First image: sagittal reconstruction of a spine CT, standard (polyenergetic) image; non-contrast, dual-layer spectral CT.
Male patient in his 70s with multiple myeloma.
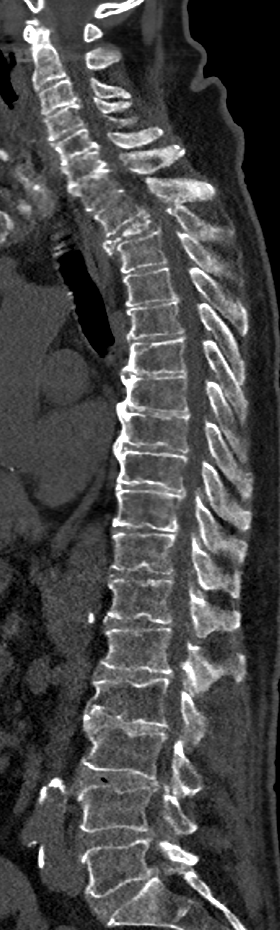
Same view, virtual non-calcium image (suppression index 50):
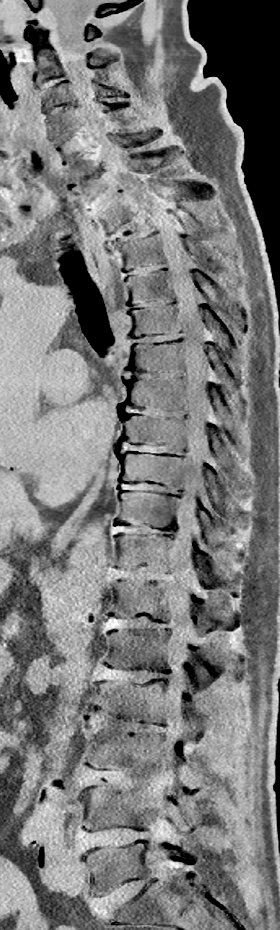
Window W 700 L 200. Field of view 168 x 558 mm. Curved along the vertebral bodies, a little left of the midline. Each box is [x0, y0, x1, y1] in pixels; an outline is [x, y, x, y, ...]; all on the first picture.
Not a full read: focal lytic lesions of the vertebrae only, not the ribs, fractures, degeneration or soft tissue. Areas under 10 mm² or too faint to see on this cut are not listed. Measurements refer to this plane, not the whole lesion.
Levels shown: C1 to L5.
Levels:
C1: [23, 20, 102, 42]
C2: [31, 22, 120, 90]
C3: [39, 77, 129, 114]
C4: [44, 97, 129, 139]
C5: [51, 116, 133, 165]
C6: [61, 127, 162, 189]
C7: [69, 145, 183, 210]
T1: [95, 177, 213, 235]
T2: [103, 204, 211, 253]
T3: [118, 230, 219, 274]
T4: [124, 268, 247, 332]
T5: [127, 301, 243, 383]
T6: [122, 338, 246, 420]
T7: [117, 374, 246, 461]
T8: [114, 408, 252, 497]
T9: [113, 446, 250, 529]
T10: [113, 485, 247, 561]
T11: [113, 533, 239, 597]
T12: [106, 579, 240, 636]
L1: [101, 629, 243, 694]
L2: [83, 679, 205, 744]
L3: [82, 726, 201, 795]
L4: [77, 785, 196, 832]
L5: [82, 840, 198, 897]
Spine lesions on this image:
- 12 by 8 mm focal lytic lesion, at [66, 136, 81, 152].
- 5 by 5 mm focal lytic lesion, at [74, 169, 81, 176].
- 13 by 6 mm focal lytic lesion, in 2 parts (size of the first), [132, 417, 143, 437] and [154, 421, 162, 436].
- 13 by 8 mm focal lytic lesion, at [126, 455, 139, 474].
- 14 by 8 mm focal lytic lesion, at [181, 767, 196, 787].